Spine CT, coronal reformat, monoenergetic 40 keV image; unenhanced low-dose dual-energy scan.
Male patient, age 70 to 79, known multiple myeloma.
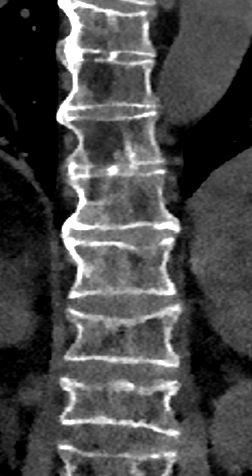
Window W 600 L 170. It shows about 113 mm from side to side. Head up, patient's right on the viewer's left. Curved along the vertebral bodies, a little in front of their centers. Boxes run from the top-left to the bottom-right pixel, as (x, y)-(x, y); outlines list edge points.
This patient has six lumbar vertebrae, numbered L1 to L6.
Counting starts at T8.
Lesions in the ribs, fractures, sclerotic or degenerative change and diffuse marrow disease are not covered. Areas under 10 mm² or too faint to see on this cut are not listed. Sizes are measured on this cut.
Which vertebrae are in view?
Levels shown: T8 to L3.
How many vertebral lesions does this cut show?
Eight focal lytic lesions.
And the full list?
28 x 11 mm focal lytic lesion, in 3 parts (size of the first), outline (135, 17) (140, 21) (140, 25) (136, 31) (141, 35) (139, 36) (126, 40) (123, 33) (119, 33) (117, 36) (114, 33) (111, 36) (104, 33) (103, 35) (109, 38) (105, 48) (100, 45) (97, 46) (84, 43) (82, 39) (84, 29) (94, 31) (97, 36) (100, 35) (102, 31) (120, 32) (119, 20) (124, 22) (124, 30) (127, 31) (134, 25), (95, 19)-(105, 27) and (145, 12)-(154, 19).
26 x 19 mm focal lytic lesion, in 2 parts (size of the first), outline (84, 121) (115, 121) (116, 130) (122, 134) (124, 147) (122, 150) (117, 148) (113, 151) (111, 161) (92, 162) (88, 159) (88, 152) (84, 149) (84, 134) (73, 123) and outline (86, 62) (107, 63) (117, 77) (113, 82) (109, 96) (102, 102) (95, 99) (92, 90) (85, 83) (81, 82) (78, 77) (82, 65).
14 x 8 mm focal lytic lesion, outline (131, 120) (139, 120) (142, 137) (145, 141) (149, 141) (149, 144) (132, 142) (133, 134) (127, 125).
12 x 7 mm focal lytic lesion, in 2 parts (size of the first), outline (99, 177) (104, 178) (104, 184) (99, 188) (98, 197) (94, 200) (89, 200) (86, 192) (88, 181) (89, 179) and (112, 180)-(122, 189).
14 x 10 mm focal lytic lesion, outline (141, 194) (144, 194) (152, 205) (152, 207) (147, 209) (152, 213) (152, 220) (134, 220) (130, 215) (134, 211) (134, 208) (130, 205) (130, 200) (136, 200).
10 x 8 mm focal lytic lesion, at (127, 253)-(144, 272).
19 x 8 mm focal lytic lesion, outline (107, 335) (119, 338) (121, 348) (109, 347) (110, 353) (107, 354) (97, 354) (95, 351) (90, 354) (86, 354) (84, 351) (79, 352) (81, 349) (102, 349) (104, 347) (102, 341).
Partly shown focal lytic lesion, at (142, 461)-(164, 475).